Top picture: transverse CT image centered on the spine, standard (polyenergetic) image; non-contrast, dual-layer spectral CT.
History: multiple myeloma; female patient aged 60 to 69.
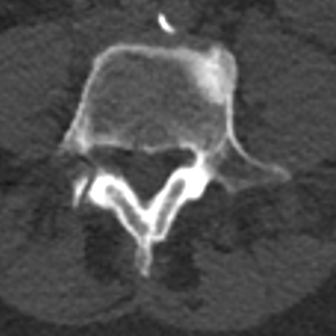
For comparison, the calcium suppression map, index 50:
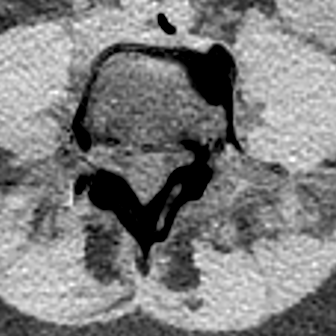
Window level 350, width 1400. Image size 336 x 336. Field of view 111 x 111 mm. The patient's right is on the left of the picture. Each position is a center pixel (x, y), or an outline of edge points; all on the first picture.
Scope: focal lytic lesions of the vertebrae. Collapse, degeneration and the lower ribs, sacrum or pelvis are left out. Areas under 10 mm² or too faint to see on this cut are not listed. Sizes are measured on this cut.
The slice lies in the lumbar spine.
Findings:
No lytic lesion is recorded on this cut.